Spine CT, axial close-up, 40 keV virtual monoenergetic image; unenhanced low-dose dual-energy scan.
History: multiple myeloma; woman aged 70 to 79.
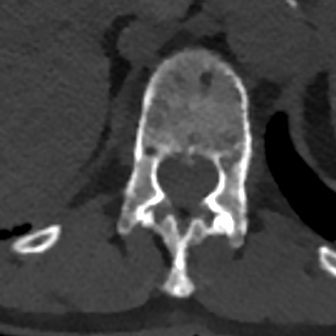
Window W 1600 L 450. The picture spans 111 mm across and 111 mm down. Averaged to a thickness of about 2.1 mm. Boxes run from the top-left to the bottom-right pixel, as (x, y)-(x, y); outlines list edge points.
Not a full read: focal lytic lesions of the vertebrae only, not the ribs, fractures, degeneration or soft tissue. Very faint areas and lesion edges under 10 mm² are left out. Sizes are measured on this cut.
The slice lies in the thoracic spine.
Vertebra: (119, 50)-(251, 244).
Lesions:
- Focal osteolytic lesion, 7 mm, at (199, 73)-(213, 93).